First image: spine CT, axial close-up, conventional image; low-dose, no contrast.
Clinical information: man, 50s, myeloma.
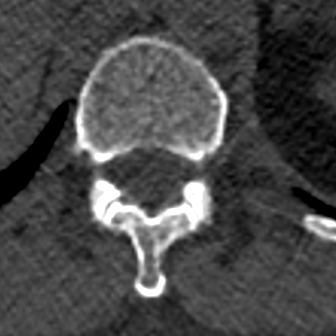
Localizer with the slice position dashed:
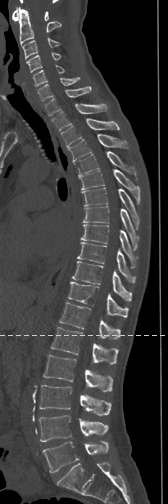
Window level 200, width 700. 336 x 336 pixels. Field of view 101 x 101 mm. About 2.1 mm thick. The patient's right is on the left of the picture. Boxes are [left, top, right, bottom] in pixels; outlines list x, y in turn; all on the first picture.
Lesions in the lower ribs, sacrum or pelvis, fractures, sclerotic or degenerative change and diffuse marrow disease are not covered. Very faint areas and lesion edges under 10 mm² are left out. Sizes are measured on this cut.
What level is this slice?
Levels in the slice: T12 and L1.
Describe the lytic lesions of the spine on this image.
No focal lytic lesion is marked on this image.